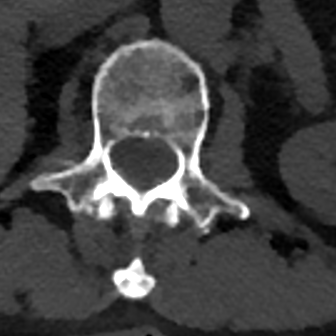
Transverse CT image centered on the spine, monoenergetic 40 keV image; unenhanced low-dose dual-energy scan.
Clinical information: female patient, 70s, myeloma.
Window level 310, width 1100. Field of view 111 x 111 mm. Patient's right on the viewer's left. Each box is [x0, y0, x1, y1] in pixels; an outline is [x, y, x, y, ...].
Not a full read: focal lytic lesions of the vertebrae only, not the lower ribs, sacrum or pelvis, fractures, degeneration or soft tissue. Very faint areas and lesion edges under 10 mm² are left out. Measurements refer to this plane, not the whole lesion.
The slice lies in the thoracic and lumbar spine.
Vertebra: [32, 40, 248, 231].
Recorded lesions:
| Finding | Size | Location |
|---|---|---|
| lytic lesion | 9 by 4 mm | [101, 115, 113, 141] |
| lytic lesion | 6 by 5 mm | [182, 75, 198, 92] |
| lytic lesion | 5 by 3 mm | [195, 110, 203, 124] |